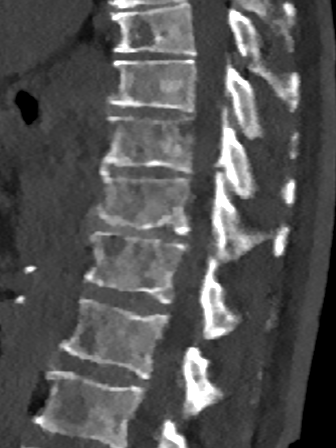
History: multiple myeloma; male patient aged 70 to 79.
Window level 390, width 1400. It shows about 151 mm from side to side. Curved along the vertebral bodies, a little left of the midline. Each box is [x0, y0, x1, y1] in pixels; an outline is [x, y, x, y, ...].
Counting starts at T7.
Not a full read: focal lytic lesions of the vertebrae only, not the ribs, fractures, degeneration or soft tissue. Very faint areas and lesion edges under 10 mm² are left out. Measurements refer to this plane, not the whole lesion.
Sagittal reconstruction of a spine CT, monoenergetic 40 keV image; unenhanced low-dose dual-energy scan.
Vertebrae in view: T7 to L2.
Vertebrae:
T7: [110, 0, 293, 25]; T8: [112, 3, 298, 107]; T9: [110, 61, 259, 137]; T10: [101, 114, 293, 203]; T11: [95, 172, 285, 261]; T12: [86, 232, 237, 338]; L1: [64, 300, 217, 416]; L2: [34, 345, 185, 447]
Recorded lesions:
| Label | Size on this cut | Position |
|---|---|---|
| lytic lesion | 15 x 10 mm | [130, 16, 152, 47] |
| lytic lesion | 6 x 4 mm | [154, 125, 162, 138] |
| lytic lesion | 8 x 6 mm | [178, 123, 193, 135] |
| lytic lesion | 6 x 5 mm | [128, 183, 140, 193] |
| lytic lesion | 12 x 9 mm | [102, 236, 126, 260] |
| lytic lesion | 6 x 4 mm | [140, 278, 153, 286] |
| lytic lesion | 12 x 7 mm | [80, 327, 94, 353] |